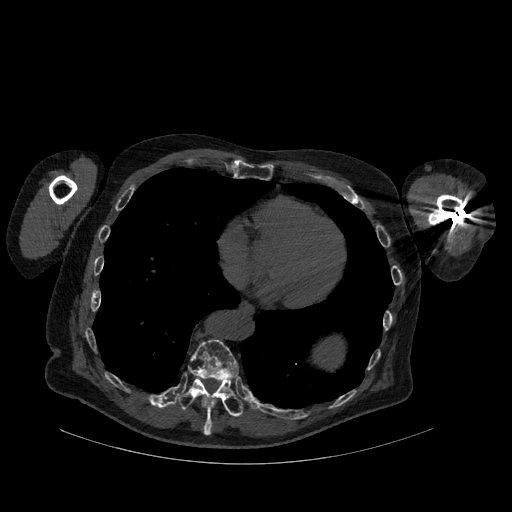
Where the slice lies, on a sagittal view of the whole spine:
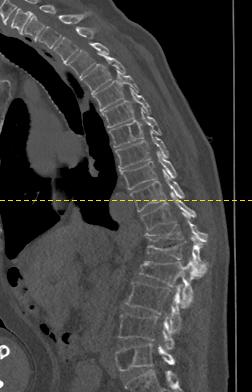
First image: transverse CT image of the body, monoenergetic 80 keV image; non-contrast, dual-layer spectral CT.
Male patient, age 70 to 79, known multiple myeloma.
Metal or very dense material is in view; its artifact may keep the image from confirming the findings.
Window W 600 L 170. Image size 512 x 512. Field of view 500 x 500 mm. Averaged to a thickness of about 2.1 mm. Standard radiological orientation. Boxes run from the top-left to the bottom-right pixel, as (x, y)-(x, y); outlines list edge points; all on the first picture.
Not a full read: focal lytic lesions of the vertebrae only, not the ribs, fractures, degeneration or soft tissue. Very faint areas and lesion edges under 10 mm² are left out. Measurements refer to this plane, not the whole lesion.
The slice cuts parts of T10 and T11.
Spine lesions on this image:
14 x 10 mm lytic lesion, seen as 2 separate areas, of which the first was measured, (190, 358)-(203, 369) and (198, 347)-(204, 355). 17 x 13 mm lytic lesion, seen as 3 separate areas, of which the first was measured, (206, 342)-(222, 355), (215, 351)-(233, 361) and (222, 363)-(226, 367). Lytic lesion, 7 x 5 mm, at (210, 360)-(214, 366). Lytic lesion, 16 x 10 mm, at (226, 398)-(238, 412).
Total: four lytic lesions.